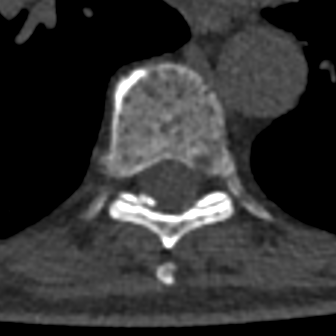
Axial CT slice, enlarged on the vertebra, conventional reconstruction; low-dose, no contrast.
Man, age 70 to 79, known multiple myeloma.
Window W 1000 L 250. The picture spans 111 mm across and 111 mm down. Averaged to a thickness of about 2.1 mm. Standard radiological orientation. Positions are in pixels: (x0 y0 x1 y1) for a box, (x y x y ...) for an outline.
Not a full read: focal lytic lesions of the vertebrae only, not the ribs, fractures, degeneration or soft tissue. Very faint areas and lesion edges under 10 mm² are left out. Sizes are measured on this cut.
Thoracic spine.
Levels in the slice: T6, T7 and T8.
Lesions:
9 mm focal lytic lesion, at (143 72 159 99). 8 mm focal lytic lesion, at (160 115 180 131). 5 mm focal lytic lesion, at (196 156 209 167).
In all, three focal lytic lesions on this image.